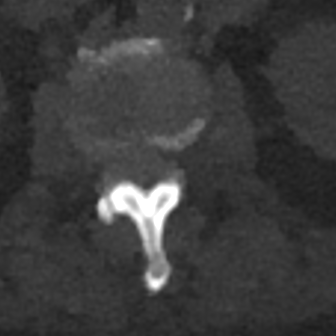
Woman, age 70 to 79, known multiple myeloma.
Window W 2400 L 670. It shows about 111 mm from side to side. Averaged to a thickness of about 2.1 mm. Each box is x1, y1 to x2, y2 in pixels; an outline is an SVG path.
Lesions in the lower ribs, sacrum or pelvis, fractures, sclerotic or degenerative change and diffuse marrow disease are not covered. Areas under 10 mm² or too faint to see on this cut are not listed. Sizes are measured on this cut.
Spine CT, axial close-up, monoenergetic 40 keV image; non-contrast, dual-layer spectral CT.
Region: lumbar spine.
Vertebra: x1=101 y1=184 x2=180 y2=289.
Recorded lesions:
No lytic lesion is recorded on this cut.